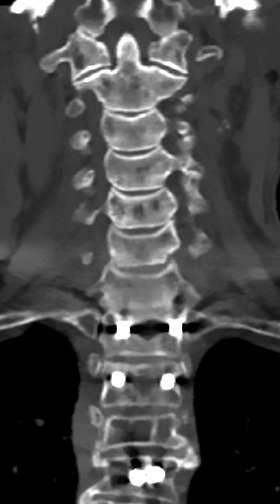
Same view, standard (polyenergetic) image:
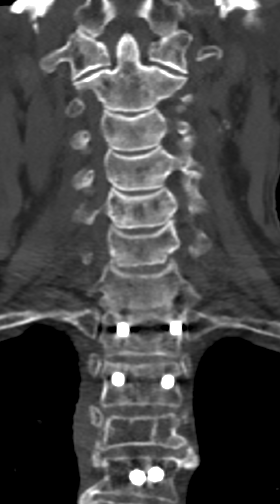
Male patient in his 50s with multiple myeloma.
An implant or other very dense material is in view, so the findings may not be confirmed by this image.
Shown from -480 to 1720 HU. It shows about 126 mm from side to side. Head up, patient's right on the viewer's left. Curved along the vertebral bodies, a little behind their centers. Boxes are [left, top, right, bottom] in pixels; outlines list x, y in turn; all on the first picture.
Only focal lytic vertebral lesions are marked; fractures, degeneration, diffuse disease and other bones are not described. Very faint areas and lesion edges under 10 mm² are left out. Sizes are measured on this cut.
Top picture: coronal reconstruction of a spine CT, virtual monoenergetic reconstruction at 40 keV; low-dose, no contrast.
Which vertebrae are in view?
Levels shown: C1 to T4.
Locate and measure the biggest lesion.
Lytic lesion, 15 x 9 mm, seen as 2 separate areas, of which the first was measured, [121, 420, 149, 440] and [158, 419, 170, 438].
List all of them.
- Lytic lesion, 5 x 4 mm, at [134, 206, 142, 214].
- Lytic lesion, 7 x 3 mm, at [156, 235, 170, 242].
- Lytic lesion, 7 x 6 mm, at [165, 272, 178, 287].
- Lytic lesion, 15 x 9 mm, seen as 2 separate areas, of which the first was measured, [121, 420, 149, 440] and [158, 419, 170, 438].